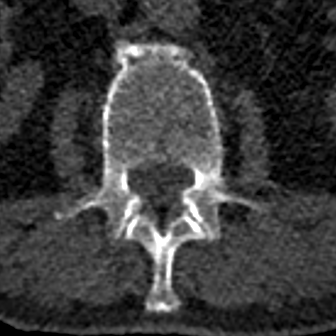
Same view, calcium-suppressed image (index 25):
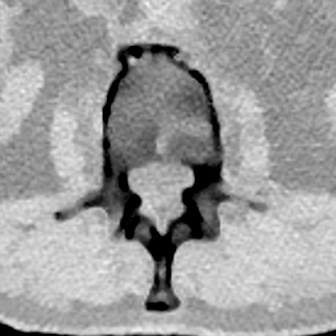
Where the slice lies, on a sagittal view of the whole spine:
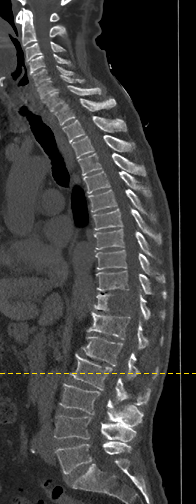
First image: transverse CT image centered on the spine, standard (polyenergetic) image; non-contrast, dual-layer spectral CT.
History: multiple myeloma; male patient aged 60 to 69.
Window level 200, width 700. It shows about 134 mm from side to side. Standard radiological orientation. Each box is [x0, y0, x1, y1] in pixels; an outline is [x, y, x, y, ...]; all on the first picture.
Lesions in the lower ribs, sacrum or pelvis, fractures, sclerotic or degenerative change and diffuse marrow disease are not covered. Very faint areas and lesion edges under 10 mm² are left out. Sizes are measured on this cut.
The slice cuts parts of L1 and L2.
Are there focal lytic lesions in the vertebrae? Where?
- 17 x 11 mm lytic lesion, outline [202, 112, 207, 118, 209, 125, 206, 138, 186, 135, 179, 128, 172, 128, 169, 123, 171, 119].